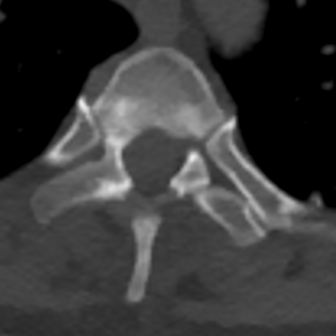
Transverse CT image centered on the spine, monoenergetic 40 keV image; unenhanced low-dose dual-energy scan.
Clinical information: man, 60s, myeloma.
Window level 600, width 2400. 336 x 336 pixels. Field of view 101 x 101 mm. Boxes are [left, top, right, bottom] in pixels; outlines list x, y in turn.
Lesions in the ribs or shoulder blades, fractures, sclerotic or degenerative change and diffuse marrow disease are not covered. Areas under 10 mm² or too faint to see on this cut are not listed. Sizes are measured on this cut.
Thoracic spine.
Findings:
No focal lytic lesion is marked on this image.